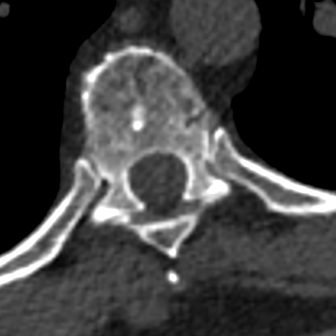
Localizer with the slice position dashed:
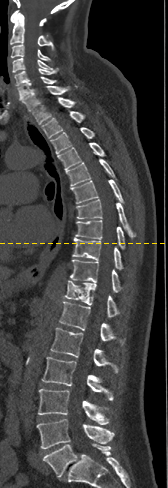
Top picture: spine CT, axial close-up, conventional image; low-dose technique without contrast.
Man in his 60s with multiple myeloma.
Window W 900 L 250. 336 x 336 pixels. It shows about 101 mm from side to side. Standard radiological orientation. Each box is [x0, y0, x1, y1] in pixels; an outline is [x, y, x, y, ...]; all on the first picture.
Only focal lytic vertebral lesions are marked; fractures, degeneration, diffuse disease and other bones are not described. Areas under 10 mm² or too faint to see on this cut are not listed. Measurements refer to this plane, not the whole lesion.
The slice cuts parts of T8 and T9.
Vertebra: [81, 46, 227, 221].
Spine lesions on this image:
6 x 4 mm focal lytic lesion, at [94, 93, 110, 110]. Focal lytic lesion, 11 x 5 mm, outline [148, 56, 152, 57, 152, 63, 143, 73, 142, 89, 138, 90, 134, 66, 139, 59]. 5 x 4 mm focal lytic lesion, at [176, 98, 191, 110].
In all, three focal lytic lesions on this image. Largest: 11 x 5 mm.